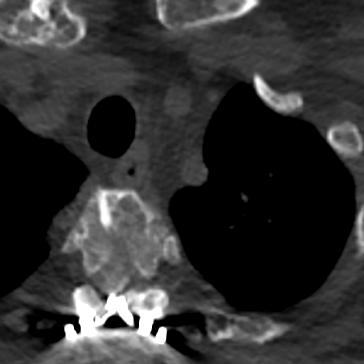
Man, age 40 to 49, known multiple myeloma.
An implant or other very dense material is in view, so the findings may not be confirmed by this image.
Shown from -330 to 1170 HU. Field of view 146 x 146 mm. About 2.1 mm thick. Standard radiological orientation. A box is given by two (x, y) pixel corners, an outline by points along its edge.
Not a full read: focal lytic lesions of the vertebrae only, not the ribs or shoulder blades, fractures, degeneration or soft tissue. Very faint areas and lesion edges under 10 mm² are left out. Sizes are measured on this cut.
Axial CT of the spine, zoomed in, conventional reconstruction; low-dose, no contrast.
Thoracic spine.
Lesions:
No lytic lesion is recorded on this cut.